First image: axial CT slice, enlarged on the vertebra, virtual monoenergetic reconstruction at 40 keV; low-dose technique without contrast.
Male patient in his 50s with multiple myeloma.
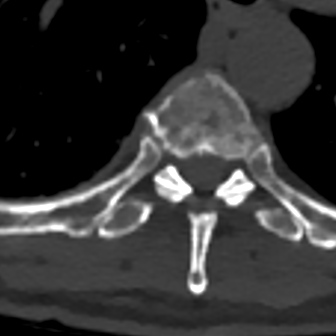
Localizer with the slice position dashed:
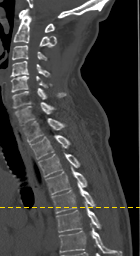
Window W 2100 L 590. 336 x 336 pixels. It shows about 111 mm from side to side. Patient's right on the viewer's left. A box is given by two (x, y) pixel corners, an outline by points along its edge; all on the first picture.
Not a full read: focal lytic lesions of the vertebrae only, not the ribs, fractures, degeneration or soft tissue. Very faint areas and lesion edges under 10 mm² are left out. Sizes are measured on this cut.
The slice cuts parts of T5 and T6.
Lesions:
Focal lytic lesion, 6 mm, at (206, 111)-(218, 127). 12 mm focal lytic lesion, outline (224, 93) (227, 93) (237, 103) (237, 108) (243, 112) (243, 119) (239, 124) (229, 117) (229, 109) (221, 97).
Summary: two focal lytic lesions. Largest: 12 mm.